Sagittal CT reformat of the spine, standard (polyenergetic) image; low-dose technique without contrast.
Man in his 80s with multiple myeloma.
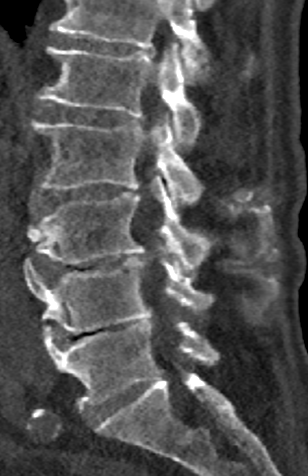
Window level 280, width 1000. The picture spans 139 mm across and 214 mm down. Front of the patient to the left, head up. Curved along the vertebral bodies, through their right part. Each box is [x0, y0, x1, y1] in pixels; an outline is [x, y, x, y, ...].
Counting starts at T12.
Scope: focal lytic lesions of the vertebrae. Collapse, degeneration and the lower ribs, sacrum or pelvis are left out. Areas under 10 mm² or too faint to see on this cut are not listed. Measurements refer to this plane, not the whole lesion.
Levels shown: T12 to L5.
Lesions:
1.0 x 0.5 cm osteolytic lesion, at [86, 230, 106, 241].
In all, one osteolytic lesion on this image.